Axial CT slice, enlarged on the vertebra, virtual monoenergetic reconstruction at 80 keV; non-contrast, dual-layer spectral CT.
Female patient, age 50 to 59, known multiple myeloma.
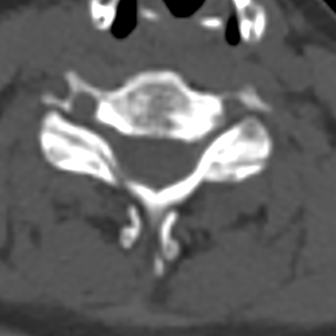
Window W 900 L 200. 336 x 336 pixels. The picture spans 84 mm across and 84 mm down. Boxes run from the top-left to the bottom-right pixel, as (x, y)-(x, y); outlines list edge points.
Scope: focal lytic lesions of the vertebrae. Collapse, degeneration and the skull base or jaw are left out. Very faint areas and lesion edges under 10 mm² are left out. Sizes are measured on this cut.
Cervical spine.
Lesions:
No focal lytic lesion is marked on this image.